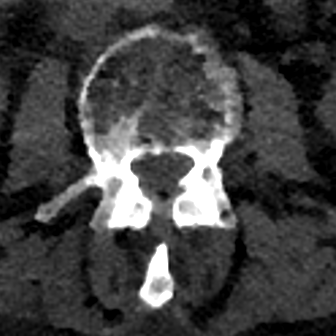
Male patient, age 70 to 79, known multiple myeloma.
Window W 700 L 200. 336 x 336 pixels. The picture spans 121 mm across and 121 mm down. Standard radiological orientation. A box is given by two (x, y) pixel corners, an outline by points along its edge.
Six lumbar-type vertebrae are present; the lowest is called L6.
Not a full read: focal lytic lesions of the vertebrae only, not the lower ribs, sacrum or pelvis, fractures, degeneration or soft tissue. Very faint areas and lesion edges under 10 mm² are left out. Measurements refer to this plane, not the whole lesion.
Axial CT of the spine, zoomed in, virtual monoenergetic reconstruction at 40 keV; low-dose technique without contrast.
Region: lumbar spine.
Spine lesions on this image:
| Finding | Size | Location |
|---|---|---|
| lytic lesion | 4.6 x 2.5 cm | seen as 4 separate areas, of which the first was measured, outline (157, 36) (171, 46) (186, 43) (193, 54) (205, 56) (202, 71) (207, 87) (203, 80) (193, 88) (169, 86) (158, 64) (153, 85) (142, 104) (132, 105) (132, 90) (118, 91) (119, 80) (112, 78) (107, 115) (103, 121) (95, 118) (94, 104) (87, 96) (89, 85) (97, 72) (105, 69) (106, 60) (142, 38), outline (160, 108) (167, 110) (167, 128) (174, 130) (177, 137) (172, 137) (169, 145) (166, 145) (163, 140) (158, 140) (155, 135) (147, 136) (150, 142) (141, 142) (138, 136) (138, 118) (145, 111) (153, 110) (155, 115), outline (194, 100) (200, 100) (209, 108) (220, 111) (224, 122) (221, 124) (217, 121) (196, 118) (195, 115) (199, 109) (190, 104) and (192, 128)-(209, 137) |